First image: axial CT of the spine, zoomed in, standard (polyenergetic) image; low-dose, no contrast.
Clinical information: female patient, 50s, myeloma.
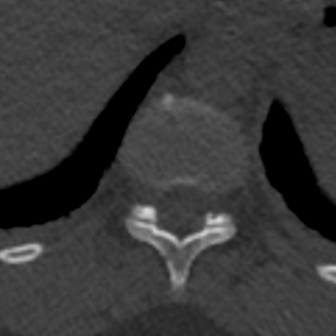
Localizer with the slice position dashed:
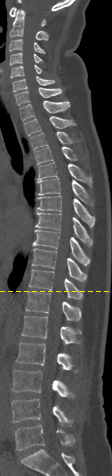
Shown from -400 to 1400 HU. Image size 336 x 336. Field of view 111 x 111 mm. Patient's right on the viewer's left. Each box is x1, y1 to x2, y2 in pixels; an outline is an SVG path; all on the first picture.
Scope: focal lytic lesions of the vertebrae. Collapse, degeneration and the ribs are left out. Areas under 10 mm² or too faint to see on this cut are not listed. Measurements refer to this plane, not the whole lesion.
The slice cuts parts of T11 and T12.
Vertebra: x1=126 y1=219 x2=233 y2=288.
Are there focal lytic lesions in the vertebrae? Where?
No focal lytic lesion is marked on this image.